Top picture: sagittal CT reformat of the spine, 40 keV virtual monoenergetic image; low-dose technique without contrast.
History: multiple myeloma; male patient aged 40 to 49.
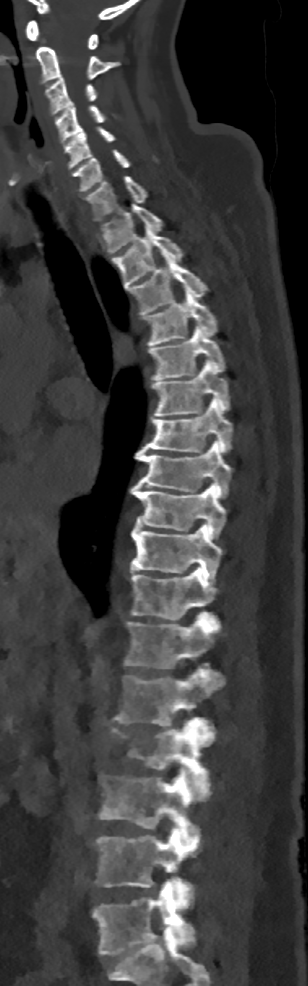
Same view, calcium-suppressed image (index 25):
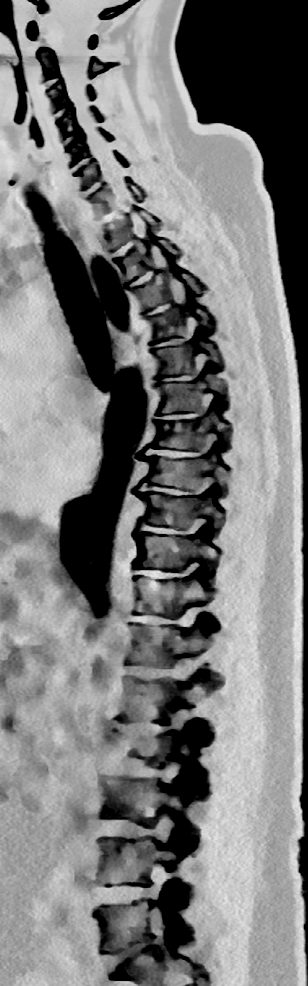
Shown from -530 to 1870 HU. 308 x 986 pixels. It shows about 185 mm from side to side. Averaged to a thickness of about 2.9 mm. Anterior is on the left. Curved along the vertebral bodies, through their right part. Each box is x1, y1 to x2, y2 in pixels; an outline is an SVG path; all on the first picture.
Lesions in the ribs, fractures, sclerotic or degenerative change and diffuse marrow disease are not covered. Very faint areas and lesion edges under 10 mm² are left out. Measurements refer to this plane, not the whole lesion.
Vertebrae in view: C1 to L5.
Spine lesions on this image:
Osteolytic lesion, 0.7 x 0.4 cm, at x1=156 y1=273 x2=162 y2=284.
Osteolytic lesion, 0.7 x 0.3 cm, at x1=166 y1=513 x2=171 y2=523.
Osteolytic lesion, 0.4 x 0.3 cm, at x1=173 y1=546 x2=178 y2=552.
Osteolytic lesion, 1.3 x 0.6 cm, at x1=139 y1=582 x2=160 y2=592.
Osteolytic lesion, 0.9 x 0.7 cm, at x1=151 y1=600 x2=162 y2=612.
Osteolytic lesion, 1.2 x 0.4 cm, at x1=167 y1=581 x2=174 y2=599.
Osteolytic lesion, 1.1 x 0.6 cm, at x1=185 y1=586 x2=200 y2=597.
Osteolytic lesion, 1.1 x 0.9 cm, at x1=141 y1=704 x2=157 y2=718.
Osteolytic lesion, 2.6 x 1.0 cm, at x1=115 y1=739 x2=157 y2=755.
Osteolytic lesion, 1.2 x 0.8 cm, at x1=134 y1=803 x2=153 y2=816.
Osteolytic lesion, 1.2 x 0.9 cm, at x1=126 y1=907 x2=142 y2=926.